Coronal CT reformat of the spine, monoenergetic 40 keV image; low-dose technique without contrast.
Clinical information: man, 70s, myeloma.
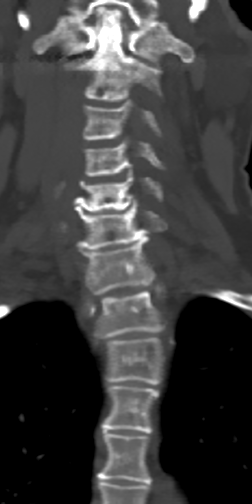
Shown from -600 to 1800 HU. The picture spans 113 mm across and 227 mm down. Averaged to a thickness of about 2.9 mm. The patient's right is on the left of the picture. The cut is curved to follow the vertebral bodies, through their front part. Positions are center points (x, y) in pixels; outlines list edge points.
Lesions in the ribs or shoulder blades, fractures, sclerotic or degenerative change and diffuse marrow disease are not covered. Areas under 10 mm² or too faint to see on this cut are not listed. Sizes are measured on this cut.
Levels shown: C1 to T5.
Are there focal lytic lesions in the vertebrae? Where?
Osteolytic lesion, 6 by 4 mm, at center (111, 235).
Osteolytic lesion, 6 by 4 mm, at center (144, 313).